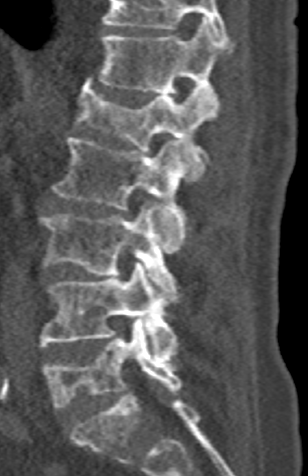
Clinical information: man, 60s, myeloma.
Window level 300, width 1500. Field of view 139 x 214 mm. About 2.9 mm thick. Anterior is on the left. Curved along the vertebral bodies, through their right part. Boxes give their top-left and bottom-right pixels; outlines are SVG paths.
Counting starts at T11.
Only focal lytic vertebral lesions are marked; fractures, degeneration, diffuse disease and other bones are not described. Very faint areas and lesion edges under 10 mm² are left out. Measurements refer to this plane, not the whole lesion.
Sagittal CT reformat of the spine, conventional image; unenhanced low-dose dual-energy scan.
Levels shown: T11 to L5.
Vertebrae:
T11: x1=102 y1=0 x2=227 y2=43
T12: x1=100 y1=19 x2=234 y2=112
L1: x1=76 y1=78 x2=214 y2=176
L2: x1=53 y1=138 x2=187 y2=252
L3: x1=40 y1=202 x2=177 y2=300
L4: x1=40 y1=262 x2=177 y2=363
L5: x1=44 y1=319 x2=182 y2=408
Findings:
Focal lytic lesion, 1.3 x 0.8 cm, at x1=69 y1=222 x2=95 y2=240; mean about 50 HU. 1.7 x 1.3 cm focal lytic lesion, in 2 parts (size of the first), x1=70 y1=306 x2=106 y2=334 and x1=50 y1=323 x2=63 y2=336; mean about 120 HU. 0.4 x 0.4 cm focal lytic lesion, at x1=105 y1=295 x2=114 y2=303. 0.6 x 0.5 cm focal lytic lesion, at x1=63 y1=373 x2=75 y2=384.
Total: four focal lytic lesions. The largest measures 1.7 x 1.3 cm.